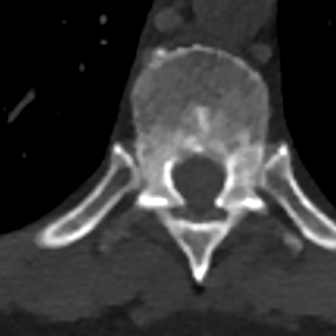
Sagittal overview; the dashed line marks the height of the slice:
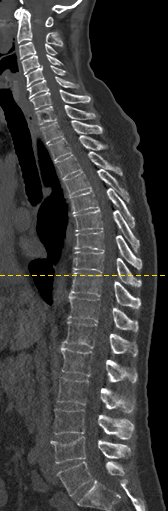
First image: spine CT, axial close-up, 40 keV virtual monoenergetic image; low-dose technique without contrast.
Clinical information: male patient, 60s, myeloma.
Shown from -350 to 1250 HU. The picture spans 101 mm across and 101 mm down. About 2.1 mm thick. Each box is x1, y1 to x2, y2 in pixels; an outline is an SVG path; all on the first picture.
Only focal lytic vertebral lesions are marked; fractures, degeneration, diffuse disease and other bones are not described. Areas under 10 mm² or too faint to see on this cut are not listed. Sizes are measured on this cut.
The slice cuts parts of T9 and T10.
T10 lies at x1=133 y1=44 x2=299 y2=248.
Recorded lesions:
No lytic lesion was outlined on this cut.